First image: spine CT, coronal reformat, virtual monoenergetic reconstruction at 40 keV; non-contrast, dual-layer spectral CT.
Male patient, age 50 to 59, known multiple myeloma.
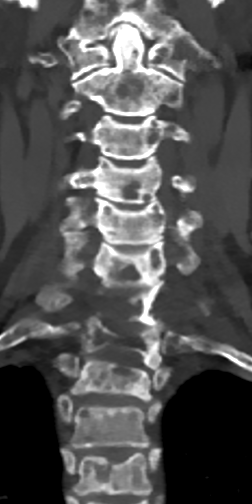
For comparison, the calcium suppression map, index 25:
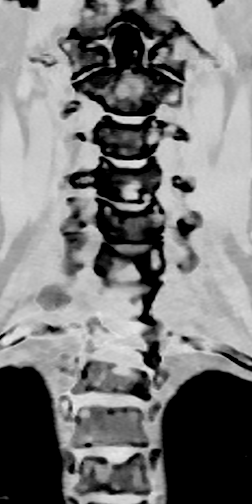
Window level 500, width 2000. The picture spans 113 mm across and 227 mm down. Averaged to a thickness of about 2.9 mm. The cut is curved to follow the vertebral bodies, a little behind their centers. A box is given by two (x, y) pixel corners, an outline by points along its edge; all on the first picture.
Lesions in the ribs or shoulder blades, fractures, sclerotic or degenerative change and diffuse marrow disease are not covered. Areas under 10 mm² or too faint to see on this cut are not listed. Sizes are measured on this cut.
The image shows C1 to T4.
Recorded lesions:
| Label | Size on this cut | Position |
|---|---|---|
| focal osteolytic lesion | 13 by 8 mm | (116, 79)-(143, 97) |
| focal osteolytic lesion | 8 by 4 mm | (162, 92)-(178, 101) |
| focal osteolytic lesion | 7 by 4 mm | (149, 129)-(158, 143) |
| focal osteolytic lesion | 10 by 7 mm | (123, 180)-(139, 198) |
| focal osteolytic lesion | 6 by 4 mm | (152, 208)-(161, 221) |
| focal osteolytic lesion | 19 by 13 mm | seen as 7 separate areas, of which the first was measured, (112, 289)-(141, 327), (113, 349)-(143, 375), (110, 266)-(139, 281), (125, 335)-(144, 349), (71, 315)-(87, 338), (94, 330)-(106, 344) and (101, 311)-(108, 322) |
| focal osteolytic lesion | 8 by 4 mm | (151, 250)-(159, 267) |
| focal osteolytic lesion | 6 by 3 mm | (94, 374)-(104, 384) |
| focal osteolytic lesion | 5 by 3 mm | (79, 410)-(90, 416) |
| focal osteolytic lesion | 10 by 8 mm | (94, 464)-(111, 481) |
| focal osteolytic lesion | 8 by 5 mm | (131, 467)-(141, 482) |